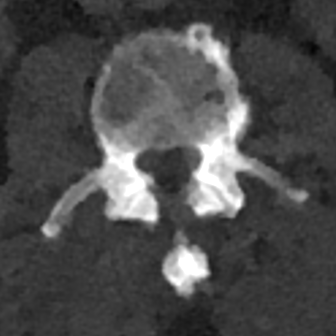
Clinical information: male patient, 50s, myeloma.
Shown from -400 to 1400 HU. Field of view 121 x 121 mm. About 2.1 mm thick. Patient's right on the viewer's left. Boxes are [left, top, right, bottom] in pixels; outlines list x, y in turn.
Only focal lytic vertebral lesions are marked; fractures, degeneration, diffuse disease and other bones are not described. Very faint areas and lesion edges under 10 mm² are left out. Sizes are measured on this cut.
Axial CT of the spine, zoomed in, virtual monoenergetic reconstruction at 40 keV; low-dose technique without contrast.
Lumbar spine.
Vertebra: [43, 25, 305, 236].
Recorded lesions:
22 x 15 mm osteolytic lesion, at [100, 61, 147, 122]. Osteolytic lesion, 7 x 4 mm, at [143, 53, 156, 67]. Osteolytic lesion, 8 x 5 mm, at [203, 90, 224, 103].
Total: three osteolytic lesions. Largest: 22 x 15 mm.